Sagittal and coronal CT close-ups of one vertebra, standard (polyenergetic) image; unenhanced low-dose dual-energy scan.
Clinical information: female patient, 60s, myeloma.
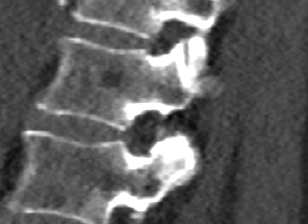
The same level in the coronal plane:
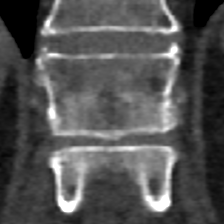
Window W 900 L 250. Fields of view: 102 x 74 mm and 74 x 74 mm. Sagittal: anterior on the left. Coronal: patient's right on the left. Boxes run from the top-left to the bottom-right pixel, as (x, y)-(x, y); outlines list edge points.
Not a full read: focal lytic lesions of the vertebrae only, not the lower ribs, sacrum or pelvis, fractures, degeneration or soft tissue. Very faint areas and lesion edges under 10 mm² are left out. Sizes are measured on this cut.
Region: thoracic and lumbar spine.
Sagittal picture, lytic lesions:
| Label | Size on this cut | Position |
|---|---|---|
| osteolytic lesion | partly visible | (197, 0)-(210, 10) |
| osteolytic lesion | 0.8 x 0.5 cm | (102, 71)-(122, 86) |
| osteolytic lesion | 0.7 x 0.6 cm | (98, 173)-(119, 190) |
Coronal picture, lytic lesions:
| Finding | Size | Location |
|---|---|---|
| osteolytic lesion | 0.4 x 0.3 cm | (158, 16)-(169, 26) |
| osteolytic lesion | 0.8 x 0.6 cm | (62, 72)-(83, 91) |
| osteolytic lesion | 0.6 x 0.4 cm | (149, 77)-(162, 91) |
| osteolytic lesion | 0.4 x 0.2 cm | (149, 179)-(156, 192) |
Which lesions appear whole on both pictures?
The lesion at (102, 71)-(122, 86) (sagittal) is the one at (149, 77)-(162, 91) (coronal): 7 mm front to back, 4 mm side to side, 5 mm tall.
The lesion at (98, 173)-(119, 190) (sagittal) is the one at (149, 179)-(156, 192) (coronal): 7 mm front to back, 2 mm side to side, 6 mm tall.